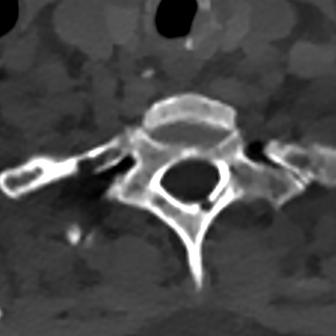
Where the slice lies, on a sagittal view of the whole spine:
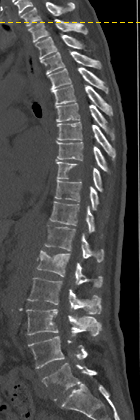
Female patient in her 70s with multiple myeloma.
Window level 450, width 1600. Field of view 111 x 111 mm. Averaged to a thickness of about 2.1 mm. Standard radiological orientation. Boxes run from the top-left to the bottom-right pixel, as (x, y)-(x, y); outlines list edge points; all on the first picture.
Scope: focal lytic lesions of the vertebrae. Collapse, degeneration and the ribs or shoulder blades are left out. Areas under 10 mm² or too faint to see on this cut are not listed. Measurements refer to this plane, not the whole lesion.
Top picture: axial CT of the spine, zoomed in, virtual monoenergetic reconstruction at 40 keV; non-contrast, dual-layer spectral CT.
The slice cuts parts of C7 and T1.
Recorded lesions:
No focal lytic lesion is marked on this image.